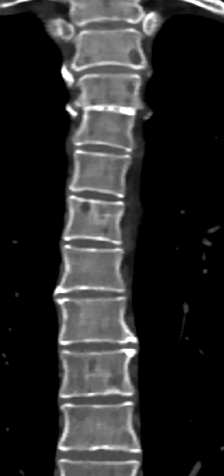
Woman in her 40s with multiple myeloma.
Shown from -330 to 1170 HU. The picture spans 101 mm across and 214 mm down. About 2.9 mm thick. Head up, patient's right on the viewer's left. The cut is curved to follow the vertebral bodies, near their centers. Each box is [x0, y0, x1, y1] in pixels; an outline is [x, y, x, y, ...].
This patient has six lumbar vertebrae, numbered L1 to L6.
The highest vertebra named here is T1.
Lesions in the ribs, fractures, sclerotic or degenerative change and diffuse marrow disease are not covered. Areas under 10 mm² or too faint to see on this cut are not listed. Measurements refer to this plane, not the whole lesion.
Coronal CT reformat of the spine, monoenergetic 40 keV image; non-contrast, dual-layer spectral CT.
Levels shown: T1 to T11.
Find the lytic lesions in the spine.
Focal osteolytic lesion, 7 by 5 mm, at [129, 49, 140, 63].
Focal osteolytic lesion, 5 by 3 mm, at [126, 83, 133, 93].
Focal osteolytic lesion, 4 by 3 mm, at [80, 164, 86, 173].
Focal osteolytic lesion, 9 by 3 mm, at [113, 167, 120, 187].
Focal osteolytic lesion, 5 by 4 mm, at [80, 202, 90, 211].
Focal osteolytic lesion, 9 by 7 mm, at [69, 369, 83, 388].
Focal osteolytic lesion, 6 by 3 mm, at [89, 359, 96, 372].
Focal osteolytic lesion, 11 by 6 mm, at [108, 364, 120, 386].